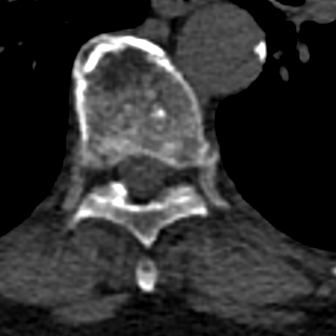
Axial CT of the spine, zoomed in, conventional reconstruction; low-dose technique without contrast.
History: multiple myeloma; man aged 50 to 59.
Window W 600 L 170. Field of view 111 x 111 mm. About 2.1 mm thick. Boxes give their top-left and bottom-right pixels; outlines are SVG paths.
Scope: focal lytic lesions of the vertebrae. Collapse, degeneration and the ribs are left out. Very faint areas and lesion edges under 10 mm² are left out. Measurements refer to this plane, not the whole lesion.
Region: thoracic spine.
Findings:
| Finding | Size | Location |
|---|---|---|
| focal osteolytic lesion | 18 mm | x1=100 y1=48 x2=150 y2=92 |